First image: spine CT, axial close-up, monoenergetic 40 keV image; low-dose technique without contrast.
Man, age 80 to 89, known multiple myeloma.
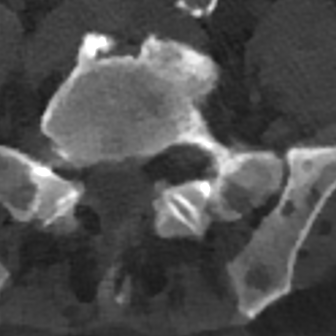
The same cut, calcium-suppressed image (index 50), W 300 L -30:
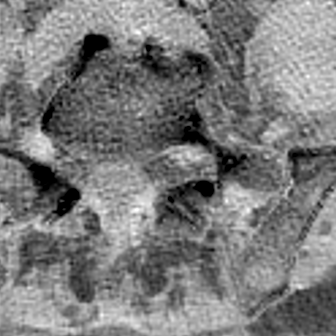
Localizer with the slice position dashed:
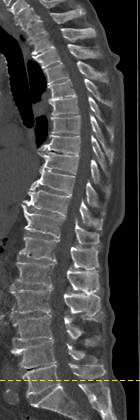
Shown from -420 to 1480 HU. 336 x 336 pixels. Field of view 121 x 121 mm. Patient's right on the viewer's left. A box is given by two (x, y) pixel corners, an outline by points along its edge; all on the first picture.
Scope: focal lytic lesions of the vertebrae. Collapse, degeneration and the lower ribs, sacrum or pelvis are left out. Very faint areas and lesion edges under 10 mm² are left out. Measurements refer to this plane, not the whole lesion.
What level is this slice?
This is L5.
L5 lies at (41, 34)-(226, 234).
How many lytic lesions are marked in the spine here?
No lytic lesion is recorded on this cut.